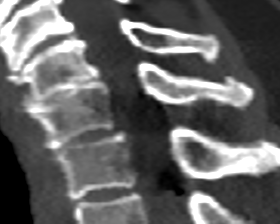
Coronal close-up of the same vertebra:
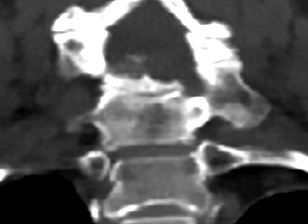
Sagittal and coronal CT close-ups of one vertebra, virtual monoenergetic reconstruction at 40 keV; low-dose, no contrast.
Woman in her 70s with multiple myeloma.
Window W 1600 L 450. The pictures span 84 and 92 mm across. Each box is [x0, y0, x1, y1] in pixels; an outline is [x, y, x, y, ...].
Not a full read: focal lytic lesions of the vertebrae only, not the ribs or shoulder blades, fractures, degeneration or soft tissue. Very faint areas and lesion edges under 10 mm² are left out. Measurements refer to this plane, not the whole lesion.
The pictures show the cervical and thoracic spine.
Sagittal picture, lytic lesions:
6 x 4 mm focal lytic lesion, at [83, 89, 102, 107].
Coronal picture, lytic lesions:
5 x 3 mm focal lytic lesion, at [121, 165, 133, 178].